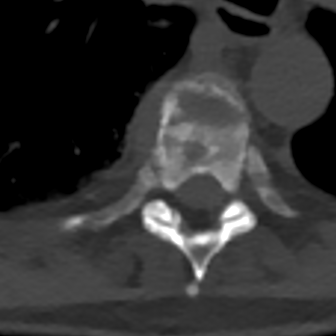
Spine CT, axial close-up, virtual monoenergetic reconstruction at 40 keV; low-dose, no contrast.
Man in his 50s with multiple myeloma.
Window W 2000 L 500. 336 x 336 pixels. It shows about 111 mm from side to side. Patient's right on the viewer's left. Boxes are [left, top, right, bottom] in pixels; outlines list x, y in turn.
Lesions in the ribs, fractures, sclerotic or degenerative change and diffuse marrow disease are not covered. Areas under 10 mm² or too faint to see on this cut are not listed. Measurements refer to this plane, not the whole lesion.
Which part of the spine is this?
Thoracic spine.
Levels in the slice: T5, T6 and T7.
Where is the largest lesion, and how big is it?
Osteolytic lesion, 8 x 6 mm, at [185, 143, 206, 160].
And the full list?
Osteolytic lesion, 6 x 4 mm, at [163, 135, 179, 148].
Osteolytic lesion, 8 x 6 mm, at [185, 143, 206, 160].